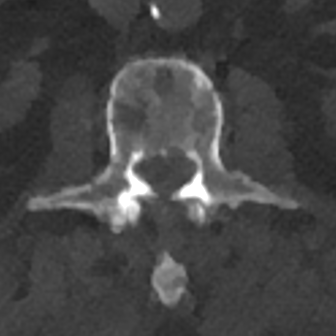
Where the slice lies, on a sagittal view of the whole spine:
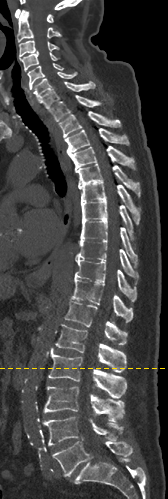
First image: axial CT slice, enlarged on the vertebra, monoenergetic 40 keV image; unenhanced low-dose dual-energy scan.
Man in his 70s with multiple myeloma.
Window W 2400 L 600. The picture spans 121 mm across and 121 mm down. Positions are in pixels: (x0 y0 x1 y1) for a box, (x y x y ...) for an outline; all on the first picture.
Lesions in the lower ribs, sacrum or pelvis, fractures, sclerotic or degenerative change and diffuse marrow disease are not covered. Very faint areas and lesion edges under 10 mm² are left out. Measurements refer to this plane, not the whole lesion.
The slice cuts parts of L1 and L2.
L2 lies at (29 57 295 229).
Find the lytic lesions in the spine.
[{"label": "lytic lesion", "size": "14 mm", "location": "(115 98 147 129)"},
{"label": "lytic lesion", "size": "10 mm", "location": "(153 68 174 94)"}]